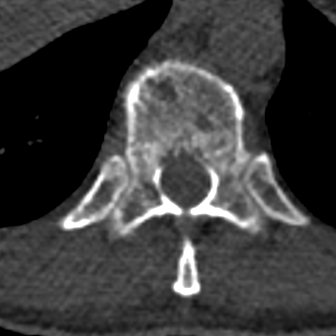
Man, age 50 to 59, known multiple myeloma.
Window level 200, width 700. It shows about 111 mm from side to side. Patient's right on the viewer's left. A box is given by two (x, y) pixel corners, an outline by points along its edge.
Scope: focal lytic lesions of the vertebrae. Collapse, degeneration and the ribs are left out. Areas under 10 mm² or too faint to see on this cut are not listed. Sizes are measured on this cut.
Axial CT of the spine, zoomed in, conventional image; low-dose, no contrast.
The slice lies in the thoracic spine.
The vertebra's cross-section is at (109, 62)-(262, 235).
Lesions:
[{"label": "focal osteolytic lesion", "size": "7 mm", "location": "(125, 200)-(138, 218)"},
{"label": "focal osteolytic lesion", "size": "7 mm", "location": "(142, 182)-(157, 199)"},
{"label": "focal osteolytic lesion", "size": "10 mm", "location": "outline (164, 79) (168, 79) (174, 88) (177, 94) (174, 99) (159, 99) (150, 84) (152, 81) (157, 83)"},
{"label": "focal osteolytic lesion", "size": "5 mm", "location": "(197, 115)-(210, 127)"}]